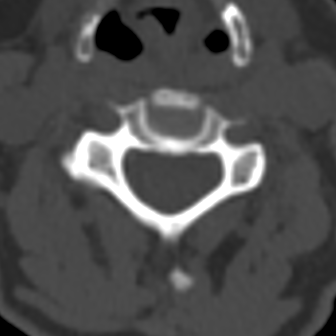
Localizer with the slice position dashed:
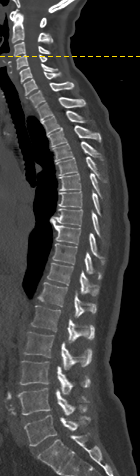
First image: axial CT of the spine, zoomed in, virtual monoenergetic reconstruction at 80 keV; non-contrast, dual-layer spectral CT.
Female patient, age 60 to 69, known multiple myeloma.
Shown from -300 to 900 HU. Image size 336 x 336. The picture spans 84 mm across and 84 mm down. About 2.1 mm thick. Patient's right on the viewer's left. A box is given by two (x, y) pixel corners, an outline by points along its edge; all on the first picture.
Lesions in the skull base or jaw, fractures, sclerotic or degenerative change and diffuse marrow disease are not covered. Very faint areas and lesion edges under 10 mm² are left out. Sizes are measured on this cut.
The slice cuts parts of C3 and C4.
C4 lies at (62, 101)-(264, 288).
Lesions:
No lytic lesion was outlined on this cut.